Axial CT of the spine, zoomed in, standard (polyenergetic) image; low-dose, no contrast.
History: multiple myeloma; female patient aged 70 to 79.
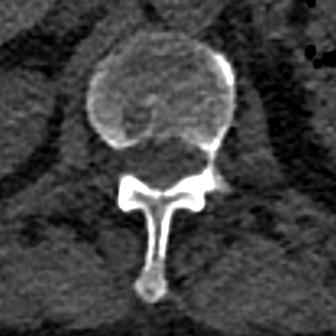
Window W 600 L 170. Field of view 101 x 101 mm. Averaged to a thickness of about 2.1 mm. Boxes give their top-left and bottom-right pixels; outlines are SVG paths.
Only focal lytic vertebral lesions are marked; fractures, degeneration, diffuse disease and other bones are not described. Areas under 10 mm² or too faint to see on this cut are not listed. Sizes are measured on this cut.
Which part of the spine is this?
Region: lumbar spine.
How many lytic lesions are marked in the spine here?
One lytic lesion.
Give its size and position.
11 x 8 mm lytic lesion, at x1=123 y1=101 x2=151 y2=136.